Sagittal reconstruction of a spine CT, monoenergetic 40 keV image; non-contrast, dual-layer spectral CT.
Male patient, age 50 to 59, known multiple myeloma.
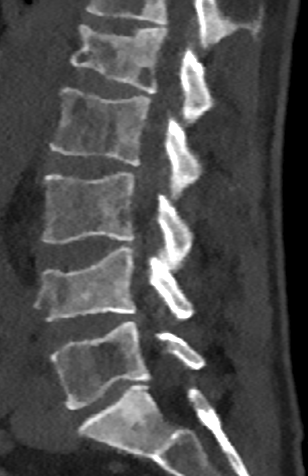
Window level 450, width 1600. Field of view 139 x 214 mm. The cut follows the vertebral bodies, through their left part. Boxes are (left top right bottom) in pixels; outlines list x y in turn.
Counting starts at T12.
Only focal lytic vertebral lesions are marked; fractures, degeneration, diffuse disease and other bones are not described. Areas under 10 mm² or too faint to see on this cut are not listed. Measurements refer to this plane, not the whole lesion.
The image shows T12 to L5.
Vertebrae:
T12: (87 0 258 48); L1: (70 25 211 121); L2: (50 89 201 197); L3: (42 173 192 270); L4: (34 248 193 320); L5: (50 322 205 409)
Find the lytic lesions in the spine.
Osteolytic lesion, partly visible, at (116 0 143 14). 14 x 8 mm osteolytic lesion, seen as 2 separate areas, of which the first was measured, outline (97 38 109 42 117 51 117 55 112 62 103 62 103 48 101 46 95 47 90 43 96 43) and (77 51 92 62). 9 x 6 mm osteolytic lesion, at (138 67 151 86). Osteolytic lesion, 11 x 6 mm, at (72 98 86 121). Osteolytic lesion, 4 x 3 mm, at (52 182 59 190). Osteolytic lesion, 9 x 6 mm, at (116 209 129 226). 12 x 6 mm osteolytic lesion, seen as 2 separate areas, of which the first was measured, (56 277 69 302) and (40 297 49 308). Osteolytic lesion, 19 x 15 mm, at (91 342 125 381).
In all, eight osteolytic lesions on this image.